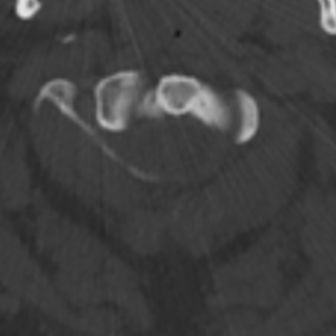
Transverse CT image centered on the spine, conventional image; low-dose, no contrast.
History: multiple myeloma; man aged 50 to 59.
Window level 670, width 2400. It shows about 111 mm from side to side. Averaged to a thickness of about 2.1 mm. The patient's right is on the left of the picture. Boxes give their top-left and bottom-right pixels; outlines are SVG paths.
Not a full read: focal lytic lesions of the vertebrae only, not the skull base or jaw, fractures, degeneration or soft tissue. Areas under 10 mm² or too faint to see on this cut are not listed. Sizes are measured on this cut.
The slice cuts parts of C1 and C2.
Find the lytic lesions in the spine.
No lytic lesion was outlined on this cut.